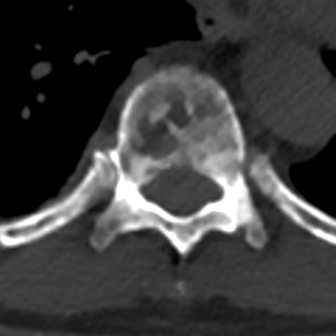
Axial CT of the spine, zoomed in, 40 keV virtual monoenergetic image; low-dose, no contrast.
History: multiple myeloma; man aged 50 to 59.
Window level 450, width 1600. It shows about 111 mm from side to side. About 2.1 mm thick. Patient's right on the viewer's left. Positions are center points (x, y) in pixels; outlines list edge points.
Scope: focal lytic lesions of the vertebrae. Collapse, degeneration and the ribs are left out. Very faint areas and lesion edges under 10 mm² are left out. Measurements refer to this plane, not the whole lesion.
The slice lies in the thoracic spine.
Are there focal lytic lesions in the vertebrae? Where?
[{"label": "focal osteolytic lesion", "size": "24 by 16 mm", "location": "outline (169, 91) (177, 92) (178, 97) (183, 98) (183, 107) (186, 113) (192, 116) (181, 128) (170, 119) (164, 119) (170, 134) (178, 143) (167, 156) (152, 157) (148, 154) (140, 154) (131, 147) (133, 141) (138, 144) (144, 142) (137, 131) (137, 120) (145, 116) (151, 124) (155, 124) (164, 119) (170, 109)"},
{"label": "focal osteolytic lesion", "size": "8 by 7 mm", "location": "center (208, 106)"}]